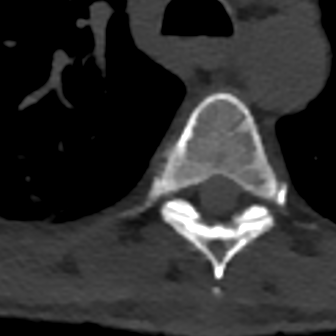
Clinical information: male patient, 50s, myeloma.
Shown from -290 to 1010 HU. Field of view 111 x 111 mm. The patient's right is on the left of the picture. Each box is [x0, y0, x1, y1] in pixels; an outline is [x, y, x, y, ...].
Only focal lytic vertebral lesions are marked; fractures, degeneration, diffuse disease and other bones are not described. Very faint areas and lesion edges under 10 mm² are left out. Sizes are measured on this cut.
Axial CT of the spine, zoomed in, monoenergetic 40 keV image; low-dose technique without contrast.
Region: thoracic spine.
The vertebra's cross-section is at [162, 94, 275, 277].
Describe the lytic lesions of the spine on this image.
No lytic lesion is recorded on this cut.